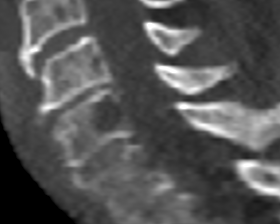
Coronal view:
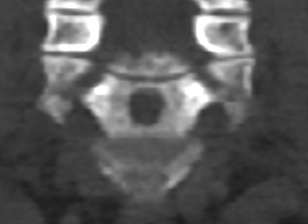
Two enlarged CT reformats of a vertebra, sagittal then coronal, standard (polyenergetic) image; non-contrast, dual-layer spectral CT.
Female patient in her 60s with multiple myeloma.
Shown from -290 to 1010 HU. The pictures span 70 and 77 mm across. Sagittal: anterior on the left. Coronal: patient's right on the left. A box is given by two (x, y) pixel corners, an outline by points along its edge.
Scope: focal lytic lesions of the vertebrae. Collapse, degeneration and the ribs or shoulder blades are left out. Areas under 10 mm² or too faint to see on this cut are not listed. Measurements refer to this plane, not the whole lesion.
Region: cervical and thoracic spine.
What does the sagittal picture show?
10 x 8 mm osteolytic lesion, at (91, 95)-(123, 132); mean about 20 HU.
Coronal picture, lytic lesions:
- 10 x 8 mm osteolytic lesion, at (130, 88)-(162, 125); mean about 20 HU.
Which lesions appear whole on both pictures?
The lesion at (91, 95)-(123, 132) (sagittal) is the one at (130, 88)-(162, 125) (coronal): 8 mm front to back, 8 mm side to side, 9 mm tall.